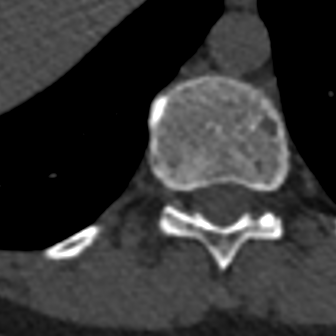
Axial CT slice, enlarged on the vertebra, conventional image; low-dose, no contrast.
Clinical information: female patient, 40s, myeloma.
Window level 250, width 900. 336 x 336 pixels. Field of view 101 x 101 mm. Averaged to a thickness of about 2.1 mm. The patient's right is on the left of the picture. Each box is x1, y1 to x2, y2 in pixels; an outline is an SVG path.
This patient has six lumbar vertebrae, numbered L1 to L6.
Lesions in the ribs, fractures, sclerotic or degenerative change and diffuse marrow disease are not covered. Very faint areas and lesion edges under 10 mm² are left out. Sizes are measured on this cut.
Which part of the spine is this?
The slice lies in the thoracic spine.
Vertebra: x1=147 y1=77 x2=286 y2=268.
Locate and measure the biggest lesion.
Focal osteolytic lesion, 6 x 4 mm, at x1=261 y1=117 x2=277 y2=134.